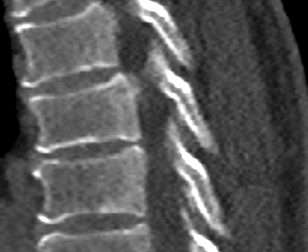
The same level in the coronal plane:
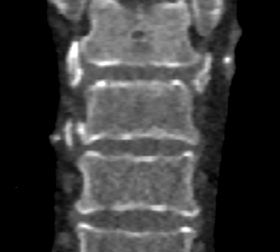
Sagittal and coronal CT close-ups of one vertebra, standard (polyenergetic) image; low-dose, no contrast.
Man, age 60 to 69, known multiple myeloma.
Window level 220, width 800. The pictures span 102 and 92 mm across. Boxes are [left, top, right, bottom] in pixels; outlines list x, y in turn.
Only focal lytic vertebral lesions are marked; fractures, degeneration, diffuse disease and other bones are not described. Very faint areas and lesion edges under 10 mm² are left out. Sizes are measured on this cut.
Region: thoracic spine.
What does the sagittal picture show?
No focal lytic lesion is marked on this image.
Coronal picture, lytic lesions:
5 x 2 mm lytic lesion, at [173, 167, 180, 182].